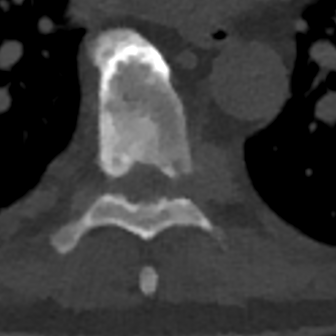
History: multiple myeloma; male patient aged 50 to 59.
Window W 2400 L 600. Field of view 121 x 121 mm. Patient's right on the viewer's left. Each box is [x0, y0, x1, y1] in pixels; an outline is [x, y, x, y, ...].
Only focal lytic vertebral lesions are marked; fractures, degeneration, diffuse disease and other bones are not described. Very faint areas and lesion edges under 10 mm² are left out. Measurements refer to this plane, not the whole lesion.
Axial CT slice, enlarged on the vertebra, virtual monoenergetic reconstruction at 40 keV; unenhanced low-dose dual-energy scan.
Thoracic spine.
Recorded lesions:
6 x 4 mm osteolytic lesion, at [172, 158, 183, 174].
Total: one osteolytic lesion.